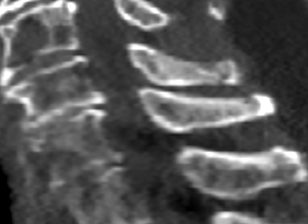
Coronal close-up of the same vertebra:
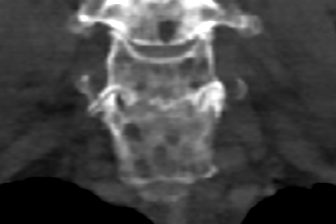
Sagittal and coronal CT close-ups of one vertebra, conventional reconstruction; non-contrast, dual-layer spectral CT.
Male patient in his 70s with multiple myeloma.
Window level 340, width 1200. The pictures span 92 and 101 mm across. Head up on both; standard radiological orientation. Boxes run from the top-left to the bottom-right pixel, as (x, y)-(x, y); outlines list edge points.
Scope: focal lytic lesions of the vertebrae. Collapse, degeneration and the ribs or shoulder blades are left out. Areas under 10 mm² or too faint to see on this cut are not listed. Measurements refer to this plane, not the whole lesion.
Region: cervical and thoracic spine.
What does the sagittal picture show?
Osteolytic lesion, 16 x 9 mm, at (11, 17)-(45, 66); attenuation near 40 HU.
Osteolytic lesion, 5 x 4 mm, at (56, 26)-(68, 43).
Osteolytic lesion, 12 x 6 mm, at (46, 147)-(84, 170); attenuation near 40 HU.
Osteolytic lesion, 9 x 5 mm, at (82, 184)-(100, 211).
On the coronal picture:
Osteolytic lesion, 6 x 5 mm, at (160, 21)-(175, 40).
Osteolytic lesion, 6 x 4 mm, at (124, 124)-(139, 139).
Osteolytic lesion, 8 x 5 mm, at (153, 145)-(174, 166).
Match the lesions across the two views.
The lesion at (56, 26)-(68, 43) (sagittal) is the one at (160, 21)-(175, 40) (coronal): 4 mm front to back, 5 mm side to side, 6 mm tall.
The lesion at (46, 147)-(84, 170) (sagittal) is the one at (153, 145)-(174, 166) (coronal): 12 mm front to back, 6 mm side to side, 7 mm tall.